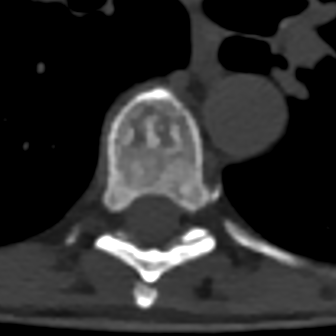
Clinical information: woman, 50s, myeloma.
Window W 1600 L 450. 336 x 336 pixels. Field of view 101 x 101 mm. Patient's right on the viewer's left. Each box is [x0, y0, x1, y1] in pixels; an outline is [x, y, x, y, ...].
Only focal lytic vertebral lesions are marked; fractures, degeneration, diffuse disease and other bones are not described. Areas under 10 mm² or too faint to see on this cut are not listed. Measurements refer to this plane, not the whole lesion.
Axial CT slice, enlarged on the vertebra, virtual monoenergetic reconstruction at 40 keV; low-dose, no contrast.
Thoracic spine.
Levels in the slice: T6 and T7.
Spine lesions on this image:
Osteolytic lesion, 14 by 6 mm, outline [145, 106, 151, 106, 152, 113, 140, 120, 143, 141, 138, 147, 132, 147, 134, 127, 131, 120, 136, 118]. Osteolytic lesion, 10 by 4 mm, at [158, 116, 172, 147].
Summary: two osteolytic lesions. The largest measures 14 by 6 mm.